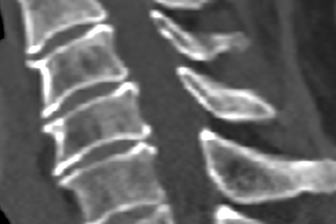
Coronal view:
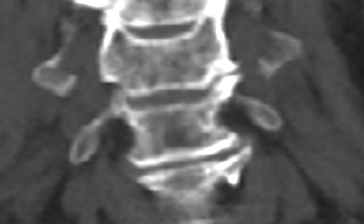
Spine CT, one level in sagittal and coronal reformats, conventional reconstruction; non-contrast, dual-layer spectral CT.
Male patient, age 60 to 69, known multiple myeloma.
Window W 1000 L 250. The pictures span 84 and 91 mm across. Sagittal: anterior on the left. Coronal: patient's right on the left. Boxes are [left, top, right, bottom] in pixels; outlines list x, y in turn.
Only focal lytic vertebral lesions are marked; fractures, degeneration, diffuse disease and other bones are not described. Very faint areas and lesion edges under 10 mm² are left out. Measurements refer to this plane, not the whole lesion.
Region: cervical and thoracic spine.
The pictures are centered on C6. Neighbors in view: C4, C5, C7 and T1.
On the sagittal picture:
Focal osteolytic lesion, 10 by 8 mm, at [66, 118, 100, 148].
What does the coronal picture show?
Focal osteolytic lesion, 10 by 7 mm, at [164, 118, 196, 146].
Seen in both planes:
The lesion at [66, 118, 100, 148] (sagittal) is the one at [164, 118, 196, 146] (coronal): 9 mm front to back, 8 mm side to side, 8 mm tall.